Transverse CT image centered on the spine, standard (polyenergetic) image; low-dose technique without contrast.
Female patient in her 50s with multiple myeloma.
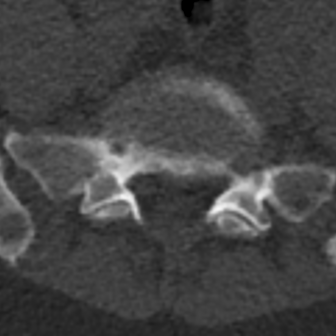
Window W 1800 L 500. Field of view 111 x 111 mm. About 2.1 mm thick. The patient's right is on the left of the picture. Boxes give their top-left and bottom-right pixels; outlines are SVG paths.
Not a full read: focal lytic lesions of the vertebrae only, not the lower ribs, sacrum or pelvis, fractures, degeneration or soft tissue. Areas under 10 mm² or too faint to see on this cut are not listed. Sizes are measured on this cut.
Lumbar spine.
The slice passes through L5.
L5 lies at x1=96 y1=80 x2=253 y2=235.
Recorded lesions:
No lytic lesion was outlined on this cut.